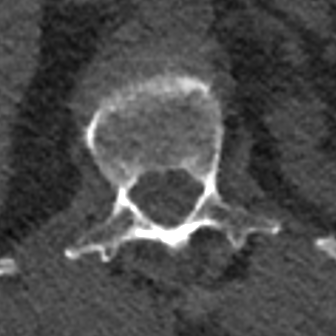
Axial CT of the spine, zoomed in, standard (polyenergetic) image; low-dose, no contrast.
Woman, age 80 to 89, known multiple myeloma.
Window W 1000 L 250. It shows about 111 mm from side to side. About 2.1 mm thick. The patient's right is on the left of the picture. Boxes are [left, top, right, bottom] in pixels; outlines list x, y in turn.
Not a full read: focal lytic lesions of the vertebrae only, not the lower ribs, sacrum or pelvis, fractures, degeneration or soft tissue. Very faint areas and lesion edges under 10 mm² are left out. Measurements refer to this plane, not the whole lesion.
Lumbar spine.
Level: L1.
The vertebra's cross-section is at [65, 75, 280, 261].
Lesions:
No lytic lesion was outlined on this cut.